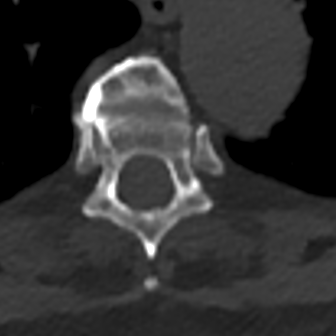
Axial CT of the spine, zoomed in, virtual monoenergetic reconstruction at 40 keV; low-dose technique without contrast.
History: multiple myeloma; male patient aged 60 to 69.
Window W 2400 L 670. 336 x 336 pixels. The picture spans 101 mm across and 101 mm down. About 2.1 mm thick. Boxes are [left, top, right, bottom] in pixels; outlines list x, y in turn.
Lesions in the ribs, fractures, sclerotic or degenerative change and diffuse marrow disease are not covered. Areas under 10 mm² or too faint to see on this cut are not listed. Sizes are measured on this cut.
Region: thoracic spine.
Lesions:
- Lytic lesion, 8 by 4 mm, at [133, 67, 156, 82].